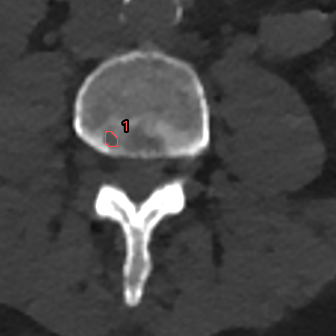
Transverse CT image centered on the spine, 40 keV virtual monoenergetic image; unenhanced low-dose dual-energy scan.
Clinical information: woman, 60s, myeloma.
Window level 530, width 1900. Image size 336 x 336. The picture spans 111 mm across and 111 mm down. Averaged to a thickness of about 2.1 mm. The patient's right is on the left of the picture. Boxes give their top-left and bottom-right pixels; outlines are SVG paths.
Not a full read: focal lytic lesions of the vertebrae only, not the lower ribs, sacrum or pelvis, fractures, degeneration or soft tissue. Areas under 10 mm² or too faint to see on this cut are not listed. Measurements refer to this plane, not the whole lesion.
The slice lies in the lumbar spine.
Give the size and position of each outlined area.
1. Focal lytic lesion, 0.5 x 0.3 cm, at x1=106 y1=132 x2=116 y2=145.